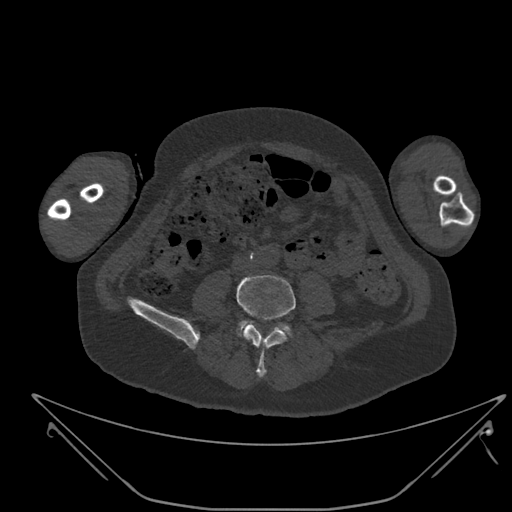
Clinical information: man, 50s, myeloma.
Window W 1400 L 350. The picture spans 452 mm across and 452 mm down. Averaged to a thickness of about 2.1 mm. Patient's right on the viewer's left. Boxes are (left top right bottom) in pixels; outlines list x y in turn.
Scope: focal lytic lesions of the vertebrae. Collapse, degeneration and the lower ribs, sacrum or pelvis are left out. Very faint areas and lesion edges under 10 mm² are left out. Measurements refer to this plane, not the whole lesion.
Transverse CT image of the body, conventional reconstruction; low-dose, no contrast.
Region: lumbar spine.
Vertebra: (236 275 295 376).
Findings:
No focal lytic lesion is marked on this image.